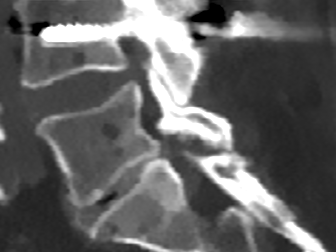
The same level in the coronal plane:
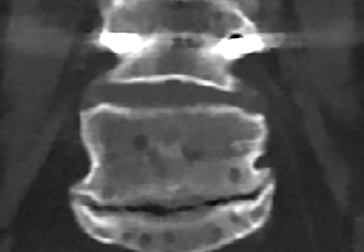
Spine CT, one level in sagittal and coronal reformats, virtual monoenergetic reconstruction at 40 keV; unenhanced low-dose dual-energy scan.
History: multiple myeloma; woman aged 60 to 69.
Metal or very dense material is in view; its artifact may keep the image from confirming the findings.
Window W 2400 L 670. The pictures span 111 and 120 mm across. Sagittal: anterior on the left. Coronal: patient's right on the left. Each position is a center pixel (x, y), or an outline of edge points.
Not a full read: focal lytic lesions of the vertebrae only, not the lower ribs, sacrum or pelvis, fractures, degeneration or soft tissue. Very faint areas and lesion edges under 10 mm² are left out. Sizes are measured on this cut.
The pictures show the lumbar spine.
The pictures are centered on L5. Neighbors in view: L4.
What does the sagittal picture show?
- Lytic lesion, 4 x 3 mm, at center (78, 58).
- Lytic lesion, 6 x 5 mm, at center (111, 131).
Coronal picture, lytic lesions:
Lytic lesion, 6 x 5 mm, at center (139, 142).
Lytic lesion, 6 x 4 mm, at center (192, 155).
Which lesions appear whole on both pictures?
Sagittal center (111, 131) matches coronal center (139, 142); AP 5 mm, transverse 5 mm, craniocaudal 5 mm.